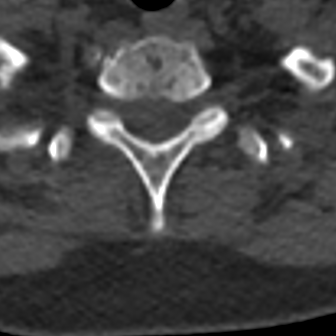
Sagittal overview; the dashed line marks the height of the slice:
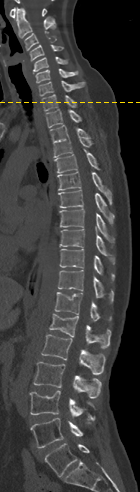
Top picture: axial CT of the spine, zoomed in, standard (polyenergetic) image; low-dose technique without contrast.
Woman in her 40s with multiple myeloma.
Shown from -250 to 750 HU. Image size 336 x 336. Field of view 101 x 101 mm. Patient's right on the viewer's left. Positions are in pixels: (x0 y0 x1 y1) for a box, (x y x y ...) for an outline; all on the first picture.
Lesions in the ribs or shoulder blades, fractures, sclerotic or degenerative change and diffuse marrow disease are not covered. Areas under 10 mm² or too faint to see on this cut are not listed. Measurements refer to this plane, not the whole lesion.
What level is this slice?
The slice cuts parts of T1 and T2.
The vertebra's cross-section is at (87 37 226 230).
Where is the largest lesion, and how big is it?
- Focal osteolytic lesion, 5 mm, at (146 56 161 68).